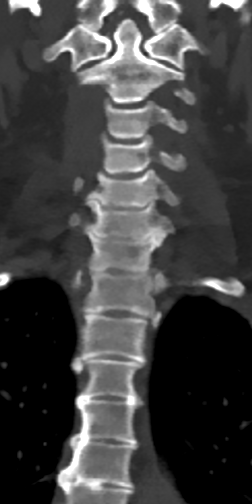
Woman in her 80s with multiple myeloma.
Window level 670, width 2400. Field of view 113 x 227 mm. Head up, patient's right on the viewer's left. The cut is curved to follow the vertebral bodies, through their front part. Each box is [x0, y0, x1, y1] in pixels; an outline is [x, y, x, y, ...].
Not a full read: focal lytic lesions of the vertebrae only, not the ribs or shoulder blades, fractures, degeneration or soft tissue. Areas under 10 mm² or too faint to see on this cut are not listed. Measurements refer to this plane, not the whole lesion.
Spine CT, coronal reformat, monoenergetic 40 keV image; low-dose, no contrast.
Levels shown: C1 to T6.
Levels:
C1: [44, 22, 203, 69]; C2: [77, 18, 194, 103]; C3: [106, 102, 187, 138]; C4: [104, 137, 185, 173]; C5: [74, 170, 179, 207]; C6: [69, 199, 174, 239]; C7: [89, 237, 160, 271]; T1: [84, 274, 154, 315]; T2: [81, 314, 146, 361]; T3: [79, 359, 140, 401]; T4: [73, 400, 135, 443]; T5: [60, 441, 133, 485]; T6: [58, 477, 131, 503]
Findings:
No lytic lesion was outlined on this cut.